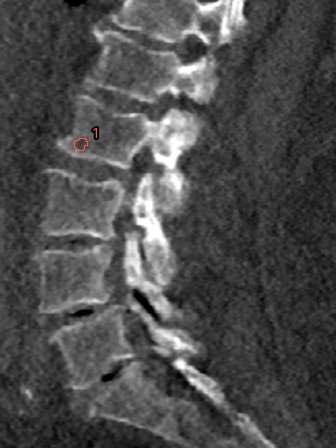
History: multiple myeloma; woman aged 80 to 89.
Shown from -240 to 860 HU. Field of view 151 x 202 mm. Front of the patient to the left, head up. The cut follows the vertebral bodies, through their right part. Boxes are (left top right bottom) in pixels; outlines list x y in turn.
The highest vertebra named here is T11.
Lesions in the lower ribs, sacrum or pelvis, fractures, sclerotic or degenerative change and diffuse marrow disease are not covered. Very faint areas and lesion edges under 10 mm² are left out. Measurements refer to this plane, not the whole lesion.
Sagittal CT reformat of the spine, conventional image; low-dose, no contrast.
The image shows T11 to L5.
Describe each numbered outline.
1. 6 mm focal osteolytic lesion, at (75 139 86 149).